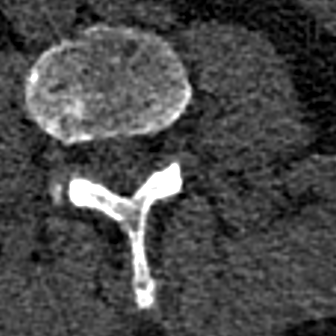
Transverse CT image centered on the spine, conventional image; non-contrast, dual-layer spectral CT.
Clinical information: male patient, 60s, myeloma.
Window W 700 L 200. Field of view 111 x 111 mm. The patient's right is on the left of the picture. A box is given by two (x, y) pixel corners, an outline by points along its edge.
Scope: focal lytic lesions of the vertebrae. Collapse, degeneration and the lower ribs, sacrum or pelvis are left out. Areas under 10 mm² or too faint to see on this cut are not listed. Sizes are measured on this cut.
Lumbar spine.
The slice passes through L3.
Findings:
| Finding | Size | Location |
|---|---|---|
| focal osteolytic lesion | 6 x 5 mm | (123, 39)-(137, 56) |